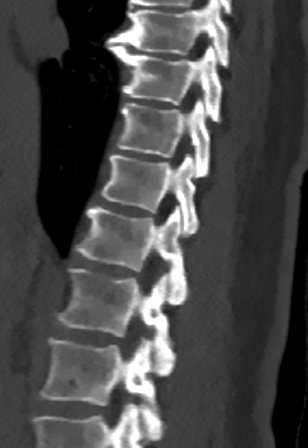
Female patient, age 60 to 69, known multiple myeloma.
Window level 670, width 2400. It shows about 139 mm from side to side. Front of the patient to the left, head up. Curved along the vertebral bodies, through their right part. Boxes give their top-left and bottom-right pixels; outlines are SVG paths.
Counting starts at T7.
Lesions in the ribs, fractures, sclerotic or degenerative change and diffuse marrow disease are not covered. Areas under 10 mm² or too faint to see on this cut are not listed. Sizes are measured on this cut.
Sagittal reconstruction of a spine CT, monoenergetic 40 keV image; low-dose technique without contrast.
The image shows T7 to L3.
Levels:
T7: x1=130 y1=0 x2=231 y2=12; T8: x1=108 y1=0 x2=229 y2=66; T9: x1=109 y1=46 x2=222 y2=122; T10: x1=119 y1=102 x2=209 y2=177; T11: x1=102 y1=155 x2=198 y2=234; T12: x1=76 y1=207 x2=187 y2=303; L1: x1=58 y1=269 x2=174 y2=374; L2: x1=40 y1=339 x2=161 y2=440; L3: x1=32 y1=403 x2=140 y2=447
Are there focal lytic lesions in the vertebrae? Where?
No lytic lesion is recorded on this cut.